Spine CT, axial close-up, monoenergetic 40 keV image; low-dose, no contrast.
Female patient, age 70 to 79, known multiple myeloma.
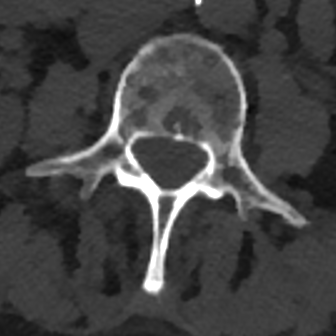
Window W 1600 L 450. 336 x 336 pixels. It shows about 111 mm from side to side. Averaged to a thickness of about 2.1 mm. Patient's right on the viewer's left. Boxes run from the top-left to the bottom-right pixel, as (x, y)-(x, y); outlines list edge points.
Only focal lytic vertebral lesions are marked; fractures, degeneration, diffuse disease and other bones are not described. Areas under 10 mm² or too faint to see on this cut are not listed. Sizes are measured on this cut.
The slice lies in the lumbar spine.
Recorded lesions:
| Label | Size on this cut | Position |
|---|---|---|
| focal lytic lesion | 7 x 5 mm | in 2 parts (size of the first), (131, 107)-(147, 125) and (138, 86)-(157, 103) |
| focal lytic lesion | 13 x 9 mm | (162, 106)-(201, 135) |